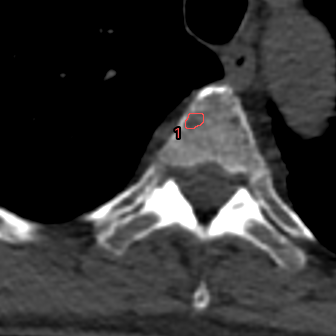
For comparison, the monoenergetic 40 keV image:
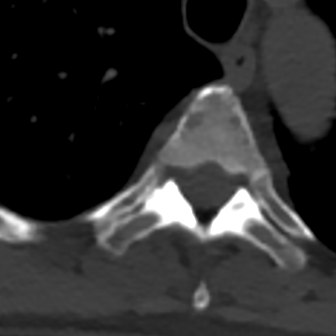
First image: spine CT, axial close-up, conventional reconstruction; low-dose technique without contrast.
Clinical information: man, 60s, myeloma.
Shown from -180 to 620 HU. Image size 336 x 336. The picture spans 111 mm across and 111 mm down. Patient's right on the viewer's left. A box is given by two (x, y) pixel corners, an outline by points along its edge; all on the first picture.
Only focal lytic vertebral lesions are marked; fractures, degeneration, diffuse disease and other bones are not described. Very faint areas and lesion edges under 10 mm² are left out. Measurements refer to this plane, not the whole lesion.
Thoracic spine.
Levels in the slice: T3 and T4.
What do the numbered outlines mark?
1. Lytic lesion, 0.6 x 0.4 cm, at (186, 114)-(202, 127).